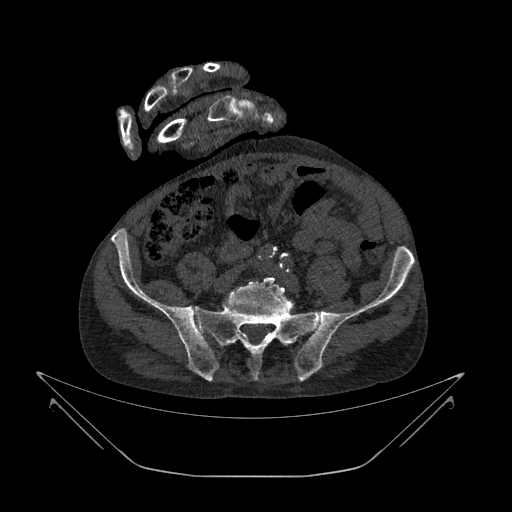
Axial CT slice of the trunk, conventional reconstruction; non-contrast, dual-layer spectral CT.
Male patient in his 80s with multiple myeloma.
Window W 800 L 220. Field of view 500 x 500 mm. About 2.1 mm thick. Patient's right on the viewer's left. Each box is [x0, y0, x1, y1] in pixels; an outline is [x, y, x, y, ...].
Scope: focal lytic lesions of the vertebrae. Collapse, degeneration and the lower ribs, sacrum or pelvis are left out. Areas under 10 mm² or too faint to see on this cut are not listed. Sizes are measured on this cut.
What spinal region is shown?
Region: lumbar spine.
Level: L5.
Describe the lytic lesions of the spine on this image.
No focal lytic lesion is marked on this image.